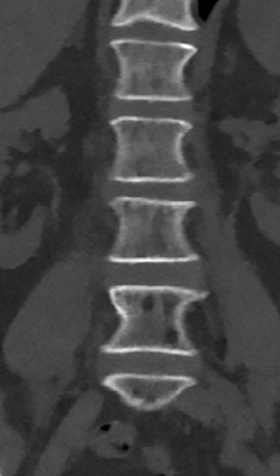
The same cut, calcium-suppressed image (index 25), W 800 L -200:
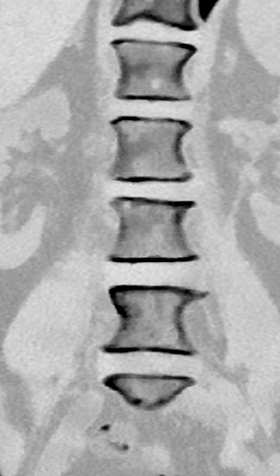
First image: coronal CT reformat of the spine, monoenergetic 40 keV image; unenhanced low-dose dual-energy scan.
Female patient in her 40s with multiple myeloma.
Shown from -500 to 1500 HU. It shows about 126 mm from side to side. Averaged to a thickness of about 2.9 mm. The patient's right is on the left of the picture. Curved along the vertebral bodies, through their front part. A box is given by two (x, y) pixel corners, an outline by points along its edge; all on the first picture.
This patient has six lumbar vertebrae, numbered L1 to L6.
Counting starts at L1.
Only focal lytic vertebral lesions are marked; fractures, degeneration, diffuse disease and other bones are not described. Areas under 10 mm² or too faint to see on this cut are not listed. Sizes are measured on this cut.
Vertebrae in view: L1 to L6.
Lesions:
0.6 x 0.5 cm focal lytic lesion, at (150, 79)-(161, 90). Focal lytic lesion, 1.3 x 0.6 cm, at (150, 211)-(164, 239). 0.8 x 0.5 cm focal lytic lesion, at (142, 295)-(154, 311). Focal lytic lesion, 1.1 x 0.6 cm, at (163, 299)-(176, 321). 0.8 x 0.6 cm focal lytic lesion, at (163, 327)-(177, 343). 1.1 x 0.6 cm focal lytic lesion, at (133, 384)-(154, 401).
In all, six focal lytic lesions on this image. The largest measures 1.3 x 0.6 cm.